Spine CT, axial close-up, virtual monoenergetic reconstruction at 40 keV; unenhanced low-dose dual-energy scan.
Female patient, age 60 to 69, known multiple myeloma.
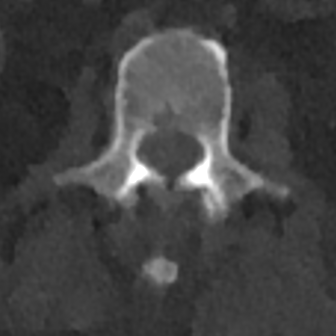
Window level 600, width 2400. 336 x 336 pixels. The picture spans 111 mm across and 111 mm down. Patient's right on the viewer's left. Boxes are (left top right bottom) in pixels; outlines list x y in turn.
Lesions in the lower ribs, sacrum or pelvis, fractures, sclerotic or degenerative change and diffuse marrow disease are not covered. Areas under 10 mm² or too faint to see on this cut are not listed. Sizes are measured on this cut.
The slice lies in the lumbar spine.
Vertebra: (53 31 289 211).
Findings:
Lytic lesion, 10 x 4 mm, at (124 88 138 116). 6 x 4 mm lytic lesion, at (210 105 221 124).
In all, two lytic lesions on this image. Largest: 10 x 4 mm.